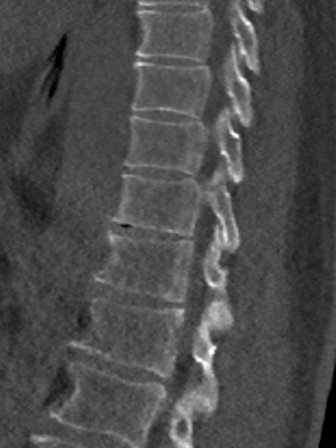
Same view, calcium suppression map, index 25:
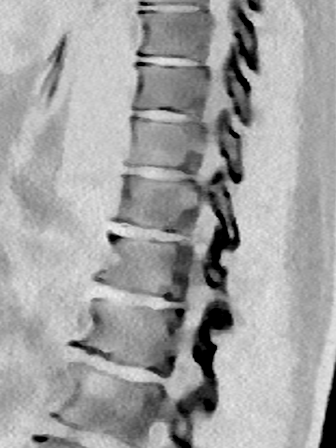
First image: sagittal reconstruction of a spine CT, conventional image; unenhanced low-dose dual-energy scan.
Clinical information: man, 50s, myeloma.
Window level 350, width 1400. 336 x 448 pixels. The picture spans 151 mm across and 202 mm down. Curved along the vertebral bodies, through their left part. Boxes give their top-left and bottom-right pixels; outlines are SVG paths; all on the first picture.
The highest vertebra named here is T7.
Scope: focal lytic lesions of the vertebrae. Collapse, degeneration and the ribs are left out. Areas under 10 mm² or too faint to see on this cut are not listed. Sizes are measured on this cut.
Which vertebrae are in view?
Vertebrae in view: T7 to L3.
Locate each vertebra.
T7: x1=138 y1=0 x2=263 y2=11; T8: x1=136 y1=0 x2=259 y2=70; T9: x1=132 y1=49 x2=252 y2=125; T10: x1=125 y1=112 x2=244 y2=182; T11: x1=112 y1=171 x2=239 y2=251; T12: x1=95 y1=229 x2=233 y2=330; L1: x1=69 y1=298 x2=218 y2=412; L2: x1=49 y1=362 x2=198 y2=447; L3: x1=32 y1=436 x2=81 y2=447
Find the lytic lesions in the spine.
No lytic lesion was outlined on this cut.